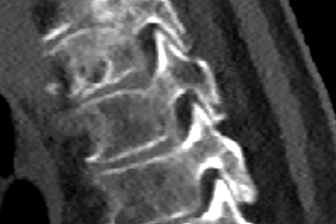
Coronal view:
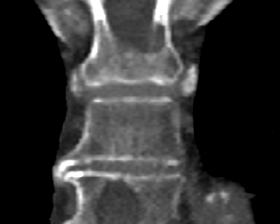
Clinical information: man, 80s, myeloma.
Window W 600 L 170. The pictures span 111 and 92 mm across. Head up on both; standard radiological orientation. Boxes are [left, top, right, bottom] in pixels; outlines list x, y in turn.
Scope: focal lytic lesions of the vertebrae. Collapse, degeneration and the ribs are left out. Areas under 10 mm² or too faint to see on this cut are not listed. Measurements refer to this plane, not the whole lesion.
Sagittal and coronal CT close-ups of one vertebra, 80 keV virtual monoenergetic image; non-contrast, dual-layer spectral CT.
Thoracic spine.
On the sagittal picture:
- Osteolytic lesion, 8 x 4 mm, at [88, 61, 104, 82].
- Osteolytic lesion, 20 x 11 mm, outline [99, 103, 128, 104, 128, 119, 147, 123, 153, 127, 147, 140, 127, 144, 121, 137, 115, 136, 118, 133, 112, 128, 116, 125, 115, 122, 100, 112].
- Osteolytic lesion, 8 x 7 mm, at [180, 62, 202, 84].
- Osteolytic lesion, partly visible, at [115, 197, 152, 223].
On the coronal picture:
- Osteolytic lesion, 11 x 6 mm, at [142, 26, 164, 52].
- Osteolytic lesion, 15 x 6 mm, at [161, 111, 181, 152].
- Osteolytic lesion, partly visible, at [91, 180, 143, 223].
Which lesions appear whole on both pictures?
The lesion at [98, 103, 153, 144] (sagittal) is the one at [161, 111, 181, 152] (coronal): 18 mm front to back, 7 mm side to side, 14 mm tall.